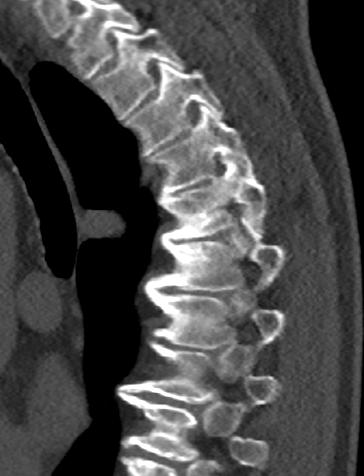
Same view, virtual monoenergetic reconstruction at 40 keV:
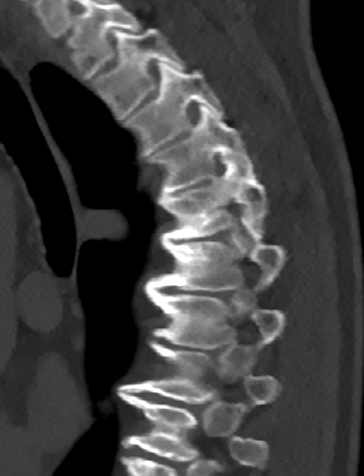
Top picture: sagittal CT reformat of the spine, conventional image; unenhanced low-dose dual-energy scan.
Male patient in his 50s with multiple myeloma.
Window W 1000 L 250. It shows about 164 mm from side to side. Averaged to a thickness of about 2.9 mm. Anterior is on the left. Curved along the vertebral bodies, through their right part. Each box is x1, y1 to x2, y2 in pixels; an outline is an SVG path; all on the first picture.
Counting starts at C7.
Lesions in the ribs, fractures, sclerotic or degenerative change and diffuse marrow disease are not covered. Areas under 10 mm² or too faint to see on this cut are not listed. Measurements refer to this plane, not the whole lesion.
The image shows C7 to T10.
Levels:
C7: x1=34 y1=0 x2=108 y2=37; T1: x1=67 y1=0 x2=140 y2=77; T2: x1=93 y1=29 x2=183 y2=119; T3: x1=126 y1=64 x2=222 y2=153; T4: x1=152 y1=106 x2=253 y2=196; T5: x1=162 y1=160 x2=266 y2=240; T6: x1=147 y1=219 x2=285 y2=291; T7: x1=145 y1=286 x2=283 y2=347; T8: x1=122 y1=343 x2=279 y2=403; T9: x1=119 y1=393 x2=268 y2=466; T10: x1=123 y1=458 x2=177 y2=475
Findings:
6 x 3 mm lytic lesion, at x1=141 y1=37 x2=154 y2=44.